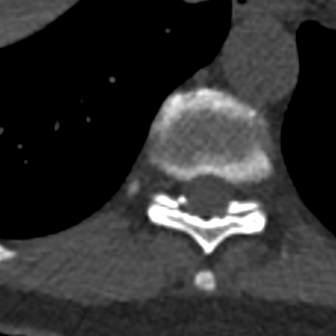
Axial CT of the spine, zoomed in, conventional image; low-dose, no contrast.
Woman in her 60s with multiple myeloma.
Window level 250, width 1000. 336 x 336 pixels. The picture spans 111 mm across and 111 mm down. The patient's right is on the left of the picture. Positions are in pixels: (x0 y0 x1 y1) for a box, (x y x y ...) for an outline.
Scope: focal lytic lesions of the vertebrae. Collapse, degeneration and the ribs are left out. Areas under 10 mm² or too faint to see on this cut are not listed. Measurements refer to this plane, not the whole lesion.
Thoracic spine.
Recorded lesions:
No lytic lesion was outlined on this cut.